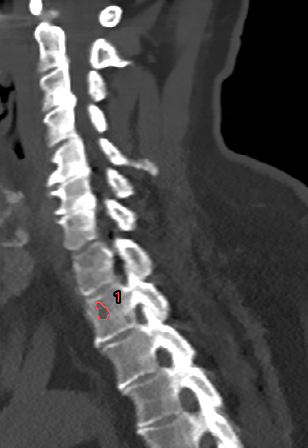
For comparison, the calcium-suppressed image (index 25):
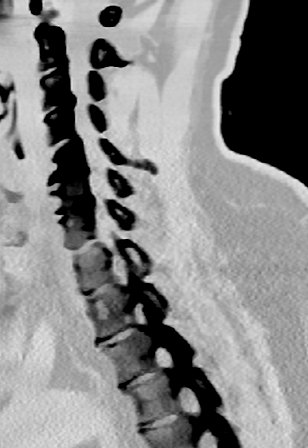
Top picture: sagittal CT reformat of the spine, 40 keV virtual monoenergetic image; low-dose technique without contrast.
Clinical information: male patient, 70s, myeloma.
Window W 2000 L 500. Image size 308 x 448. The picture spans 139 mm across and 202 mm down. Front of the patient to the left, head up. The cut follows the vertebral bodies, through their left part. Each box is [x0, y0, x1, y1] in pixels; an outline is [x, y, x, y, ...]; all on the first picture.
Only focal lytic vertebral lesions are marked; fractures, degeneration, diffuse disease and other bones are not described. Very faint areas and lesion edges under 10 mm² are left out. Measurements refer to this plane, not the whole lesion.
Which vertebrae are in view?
Vertebrae in view: C1 to T5.
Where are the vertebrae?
C1: [29, 0, 121, 25]
C2: [34, 22, 128, 69]
C3: [40, 63, 104, 109]
C4: [44, 96, 106, 145]
C5: [47, 134, 158, 185]
C6: [51, 167, 132, 215]
C7: [58, 199, 133, 249]
T1: [72, 238, 151, 294]
T2: [85, 270, 167, 345]
T3: [103, 308, 193, 387]
T4: [125, 354, 220, 425]
T5: [138, 398, 241, 447]
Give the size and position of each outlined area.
1. Focal osteolytic lesion, 8 mm, at [96, 303, 108, 318].